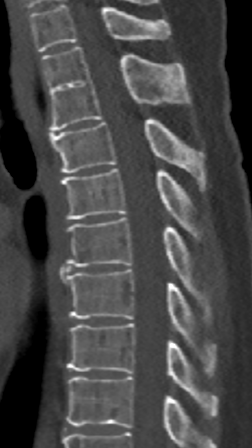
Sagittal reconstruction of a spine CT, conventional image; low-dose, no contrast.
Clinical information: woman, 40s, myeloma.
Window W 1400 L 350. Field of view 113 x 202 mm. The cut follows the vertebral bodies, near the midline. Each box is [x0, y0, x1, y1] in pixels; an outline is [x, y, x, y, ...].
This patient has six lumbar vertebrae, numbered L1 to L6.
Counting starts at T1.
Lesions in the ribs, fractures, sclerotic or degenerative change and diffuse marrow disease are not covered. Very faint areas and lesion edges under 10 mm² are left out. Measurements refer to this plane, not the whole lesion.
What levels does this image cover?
Vertebrae in view: T1 to T11.
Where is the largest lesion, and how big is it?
11 mm lytic lesion, at [123, 281, 132, 304].
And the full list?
- 11 mm lytic lesion, at [123, 281, 132, 304].
- 6 mm lytic lesion, at [99, 333, 105, 345].